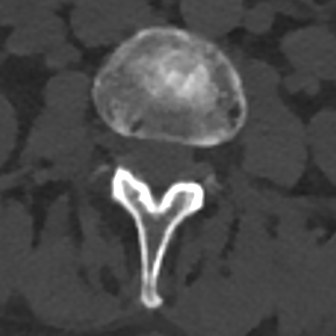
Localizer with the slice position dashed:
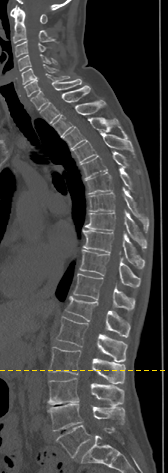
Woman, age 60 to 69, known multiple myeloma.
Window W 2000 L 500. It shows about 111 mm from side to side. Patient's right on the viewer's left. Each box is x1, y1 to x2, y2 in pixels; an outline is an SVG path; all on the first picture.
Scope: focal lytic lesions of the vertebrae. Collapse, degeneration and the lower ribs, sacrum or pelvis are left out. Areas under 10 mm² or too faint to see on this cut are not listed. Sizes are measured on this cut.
First image: spine CT, axial close-up, monoenergetic 40 keV image; non-contrast, dual-layer spectral CT.
This is L2.
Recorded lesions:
| Finding | Size | Location |
|---|---|---|
| lytic lesion | 10 x 4 mm | x1=148 y1=219 x2=161 y2=250 |